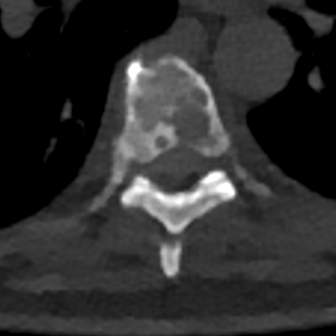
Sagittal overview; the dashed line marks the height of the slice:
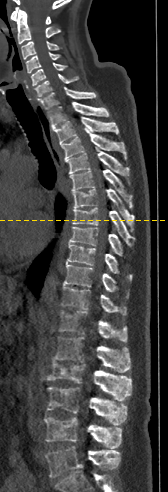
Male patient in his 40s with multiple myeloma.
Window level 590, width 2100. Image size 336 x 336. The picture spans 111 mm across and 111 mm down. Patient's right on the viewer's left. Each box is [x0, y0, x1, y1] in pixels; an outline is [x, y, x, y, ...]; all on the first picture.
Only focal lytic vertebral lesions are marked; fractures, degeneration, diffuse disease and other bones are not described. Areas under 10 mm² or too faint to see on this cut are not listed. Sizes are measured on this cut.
First image: transverse CT image centered on the spine, virtual monoenergetic reconstruction at 40 keV; low-dose technique without contrast.
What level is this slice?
Levels in the slice: T6, T7 and T8.
T7 lies at [122, 56, 236, 233].
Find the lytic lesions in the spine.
- 20 by 14 mm lytic lesion, at [164, 90, 207, 147].